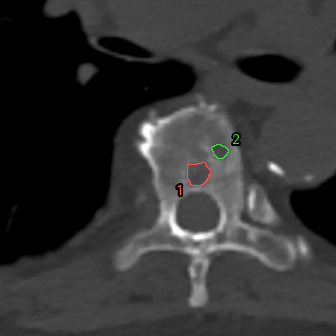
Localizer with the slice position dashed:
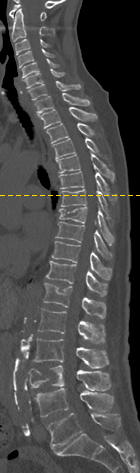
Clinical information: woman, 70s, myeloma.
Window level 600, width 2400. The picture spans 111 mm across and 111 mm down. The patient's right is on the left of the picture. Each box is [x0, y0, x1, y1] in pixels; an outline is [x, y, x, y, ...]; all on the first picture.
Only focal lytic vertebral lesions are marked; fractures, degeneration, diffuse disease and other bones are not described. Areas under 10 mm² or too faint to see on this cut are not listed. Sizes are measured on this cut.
First image: spine CT, axial close-up, 40 keV virtual monoenergetic image; non-contrast, dual-layer spectral CT.
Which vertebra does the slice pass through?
The slice cuts parts of T6 and T7.
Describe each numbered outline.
1. 8 by 7 mm focal osteolytic lesion, outline [202, 163, 209, 173, 202, 183, 192, 184, 188, 178, 188, 165].
2. 5 by 4 mm focal osteolytic lesion, at [212, 145, 227, 157].